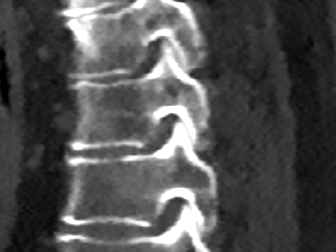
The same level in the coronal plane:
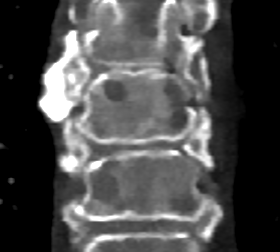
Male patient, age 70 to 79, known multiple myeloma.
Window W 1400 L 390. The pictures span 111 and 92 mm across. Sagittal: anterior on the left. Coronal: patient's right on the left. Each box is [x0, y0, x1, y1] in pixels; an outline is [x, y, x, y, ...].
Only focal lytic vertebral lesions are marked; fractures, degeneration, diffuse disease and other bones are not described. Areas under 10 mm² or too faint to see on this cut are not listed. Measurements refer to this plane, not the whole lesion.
Spine CT, one level in sagittal and coronal reformats, 40 keV virtual monoenergetic image; low-dose technique without contrast.
The pictures show the thoracic spine.
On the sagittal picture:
9 x 5 mm osteolytic lesion, at [109, 51, 131, 68]. 19 x 12 mm osteolytic lesion, outline [120, 86, 130, 86, 138, 91, 137, 108, 141, 113, 138, 118, 146, 121, 147, 126, 143, 132, 118, 139, 116, 134, 119, 116, 132, 117, 134, 113, 104, 105, 104, 91]. Osteolytic lesion, 26 x 11 mm, outline [87, 184, 111, 185, 112, 193, 109, 196, 111, 202, 125, 201, 128, 204, 152, 205, 152, 207, 145, 207, 143, 209, 145, 212, 138, 214, 119, 211, 114, 214, 95, 214, 89, 218, 77, 218, 75, 210, 81, 203, 80, 188].
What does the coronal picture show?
8 x 6 mm osteolytic lesion, outline [109, 81, 119, 82, 124, 89, 124, 96, 120, 100, 108, 98, 105, 94, 104, 86]. Osteolytic lesion, 16 x 6 mm, outline [168, 81, 180, 89, 181, 100, 186, 104, 183, 109, 186, 115, 183, 127, 170, 125, 174, 108, 172, 98, 164, 90]. 16 x 9 mm osteolytic lesion, outline [109, 161, 112, 162, 109, 172, 118, 184, 120, 207, 112, 203, 106, 204, 93, 197, 90, 175]. Osteolytic lesion, 9 x 5 mm, outline [172, 199, 192, 200, 195, 204, 192, 214, 184, 215, 180, 210, 174, 209, 169, 203].
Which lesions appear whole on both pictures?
Sagittal [104, 86, 147, 139] matches coronal [164, 81, 186, 127]; AP 14 mm, transverse 7 mm, craniocaudal 18 mm.
The lesion at [75, 184, 152, 218] (sagittal) is the one at [169, 199, 195, 215] (coronal): 26 mm front to back, 9 mm side to side, 11 mm tall.